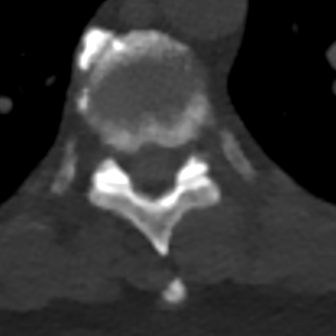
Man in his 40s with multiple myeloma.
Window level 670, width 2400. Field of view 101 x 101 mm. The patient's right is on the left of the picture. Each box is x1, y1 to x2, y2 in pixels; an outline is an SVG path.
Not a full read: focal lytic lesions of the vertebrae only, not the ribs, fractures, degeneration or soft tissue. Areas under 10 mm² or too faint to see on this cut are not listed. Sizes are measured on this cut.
Transverse CT image centered on the spine, monoenergetic 40 keV image; low-dose technique without contrast.
Thoracic spine.
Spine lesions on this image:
No lytic lesion was outlined on this cut.